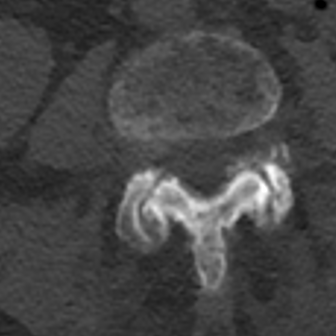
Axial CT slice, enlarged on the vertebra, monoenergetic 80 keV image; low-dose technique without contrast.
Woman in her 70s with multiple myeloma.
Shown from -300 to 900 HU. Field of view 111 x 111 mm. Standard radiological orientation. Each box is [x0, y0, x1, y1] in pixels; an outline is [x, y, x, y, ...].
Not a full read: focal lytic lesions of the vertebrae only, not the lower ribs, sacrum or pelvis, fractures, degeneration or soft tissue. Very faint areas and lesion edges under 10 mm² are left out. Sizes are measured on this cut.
Region: lumbar spine.
Levels in the slice: L3 and L4.
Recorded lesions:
Focal osteolytic lesion, 1.2 x 0.9 cm, outline [250, 70, 255, 75, 255, 89, 263, 97, 257, 103, 240, 103, 236, 90].